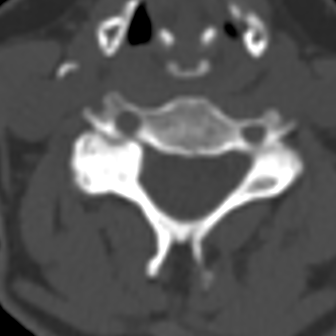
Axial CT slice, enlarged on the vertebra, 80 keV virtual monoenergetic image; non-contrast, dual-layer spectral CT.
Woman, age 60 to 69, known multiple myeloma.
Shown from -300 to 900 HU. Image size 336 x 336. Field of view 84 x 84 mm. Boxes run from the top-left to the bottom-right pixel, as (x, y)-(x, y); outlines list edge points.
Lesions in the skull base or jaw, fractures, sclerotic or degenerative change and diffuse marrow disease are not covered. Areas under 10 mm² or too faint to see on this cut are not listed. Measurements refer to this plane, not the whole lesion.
Cervical spine.
The vertebra's cross-section is at (72, 92)-(301, 282).
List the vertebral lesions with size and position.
No lytic lesion is recorded on this cut.